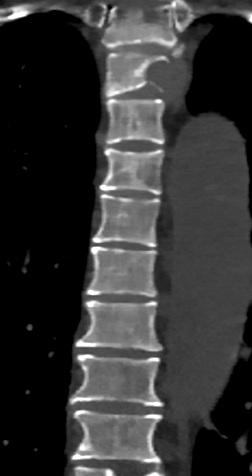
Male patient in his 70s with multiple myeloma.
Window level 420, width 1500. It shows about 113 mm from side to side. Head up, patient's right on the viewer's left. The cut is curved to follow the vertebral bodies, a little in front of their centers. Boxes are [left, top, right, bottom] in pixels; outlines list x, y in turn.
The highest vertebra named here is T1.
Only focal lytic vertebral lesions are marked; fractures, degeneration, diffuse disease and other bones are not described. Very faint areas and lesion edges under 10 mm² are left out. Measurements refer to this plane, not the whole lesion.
Coronal reconstruction of a spine CT, monoenergetic 40 keV image; unenhanced low-dose dual-energy scan.
Levels shown: T1 to T10.
Lesions:
0.8 x 0.5 cm osteolytic lesion, at [143, 10, 157, 21].
1.1 x 0.9 cm osteolytic lesion, at [146, 61, 166, 84].